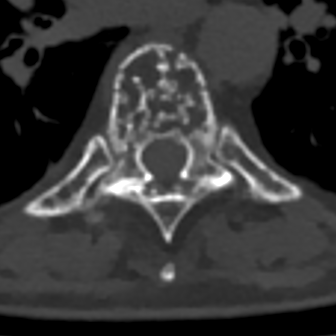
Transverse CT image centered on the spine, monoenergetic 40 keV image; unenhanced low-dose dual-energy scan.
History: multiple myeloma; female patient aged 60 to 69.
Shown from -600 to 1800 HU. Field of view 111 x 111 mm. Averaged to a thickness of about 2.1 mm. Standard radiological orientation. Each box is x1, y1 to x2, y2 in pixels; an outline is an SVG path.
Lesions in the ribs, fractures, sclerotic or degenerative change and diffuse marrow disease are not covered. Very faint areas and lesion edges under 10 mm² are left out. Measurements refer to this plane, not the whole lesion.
The slice lies in the thoracic spine.
The vertebra's cross-section is at x1=86 y1=45 x2=233 y2=218.
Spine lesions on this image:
Focal lytic lesion, 24 mm, seen as 4 separate areas, of which the first was measured, outline M150 52L159 58L156 63L159 73L156 88L162 92L158 94L156 88H146L139 76L132 75L130 78L138 90V102L132 111L119 117L118 106L127 102V93L121 86L124 70L131 62Z, outline M169 53L176 54L174 60L176 69L189 68L194 72V80L200 96L197 106L203 111L205 117L200 125L193 127L190 132H182L177 126L164 132L157 131L163 122L174 121L187 124L189 122L187 108L195 105L192 93L188 91L182 94L178 90L177 81L167 76L172 68L166 57Z, outline M155 98L162 101L177 99L181 102L177 105L176 111L168 112L161 109L152 119L148 102Z and x1=133 y1=113 x2=143 y2=125.